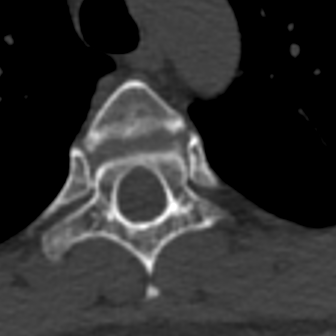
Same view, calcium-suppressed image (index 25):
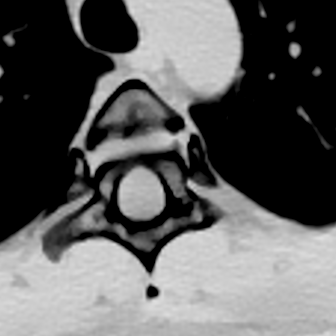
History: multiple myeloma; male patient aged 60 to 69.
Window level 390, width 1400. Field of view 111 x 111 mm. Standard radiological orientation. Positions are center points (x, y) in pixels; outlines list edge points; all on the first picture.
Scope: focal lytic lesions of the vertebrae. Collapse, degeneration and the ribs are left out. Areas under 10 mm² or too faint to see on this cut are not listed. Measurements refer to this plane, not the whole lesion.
Top picture: axial CT of the spine, zoomed in, standard (polyenergetic) image; low-dose technique without contrast.
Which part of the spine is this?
Thoracic spine.
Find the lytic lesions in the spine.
No lytic lesion was outlined on this cut.